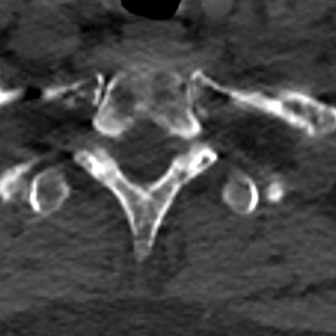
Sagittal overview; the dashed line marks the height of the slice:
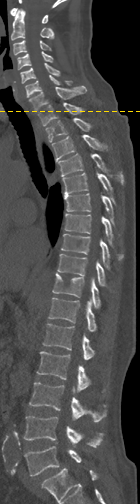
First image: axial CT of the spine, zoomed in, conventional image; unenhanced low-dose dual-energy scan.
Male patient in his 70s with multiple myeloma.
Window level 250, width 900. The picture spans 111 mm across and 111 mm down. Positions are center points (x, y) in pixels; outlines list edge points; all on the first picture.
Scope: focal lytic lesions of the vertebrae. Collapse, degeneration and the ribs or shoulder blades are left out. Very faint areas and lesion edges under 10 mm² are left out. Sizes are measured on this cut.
The slice cuts parts of T1 and T2.
Spine lesions on this image:
[{"label": "focal osteolytic lesion", "size": "10 x 7 mm", "location": "center (124, 100)", "density": "about 0 HU inside"},
{"label": "focal osteolytic lesion", "size": "9 x 7 mm", "location": "center (163, 90)", "density": "about 40 HU inside"}]